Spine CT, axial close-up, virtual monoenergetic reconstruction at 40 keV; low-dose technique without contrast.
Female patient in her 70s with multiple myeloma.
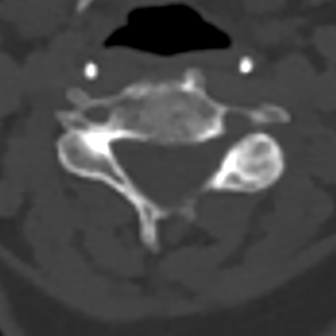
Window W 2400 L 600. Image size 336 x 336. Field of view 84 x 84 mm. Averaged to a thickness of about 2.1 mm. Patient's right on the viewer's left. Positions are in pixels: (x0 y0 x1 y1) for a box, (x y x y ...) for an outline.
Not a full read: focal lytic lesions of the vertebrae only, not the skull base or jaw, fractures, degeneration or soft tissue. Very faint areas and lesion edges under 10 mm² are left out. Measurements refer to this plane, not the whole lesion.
Region: cervical spine.
The slice cuts parts of C4 and C5.
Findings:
No focal lytic lesion is marked on this image.